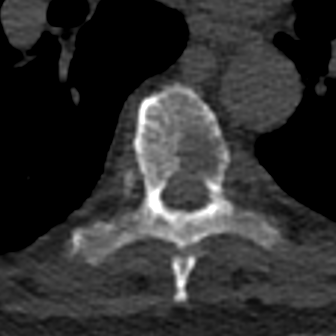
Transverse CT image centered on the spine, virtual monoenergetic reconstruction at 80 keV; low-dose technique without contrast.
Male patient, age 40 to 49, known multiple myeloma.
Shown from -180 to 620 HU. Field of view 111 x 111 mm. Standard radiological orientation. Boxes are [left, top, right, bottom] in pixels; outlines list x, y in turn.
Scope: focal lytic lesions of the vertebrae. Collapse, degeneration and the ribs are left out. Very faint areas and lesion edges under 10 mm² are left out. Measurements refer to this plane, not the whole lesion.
The slice lies in the thoracic spine.
Levels in the slice: T6 and T7.
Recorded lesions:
Focal lytic lesion, 1.6 x 1.3 cm, at [177, 130, 217, 173].